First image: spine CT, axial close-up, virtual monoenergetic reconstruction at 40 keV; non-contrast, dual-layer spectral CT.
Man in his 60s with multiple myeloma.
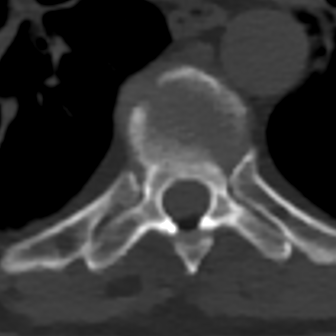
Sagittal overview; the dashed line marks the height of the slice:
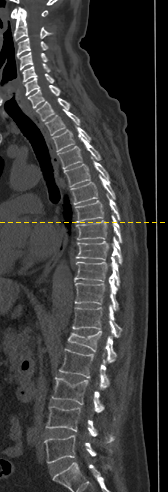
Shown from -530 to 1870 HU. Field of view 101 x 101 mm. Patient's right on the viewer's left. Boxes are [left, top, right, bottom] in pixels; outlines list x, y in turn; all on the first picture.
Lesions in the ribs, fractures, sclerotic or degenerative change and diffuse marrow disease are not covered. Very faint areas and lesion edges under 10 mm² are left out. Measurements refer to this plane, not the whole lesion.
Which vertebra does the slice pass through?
Levels in the slice: T7 and T8.
The vertebra's cross-section is at [85, 112, 290, 269].
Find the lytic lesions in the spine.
No focal lytic lesion is marked on this image.